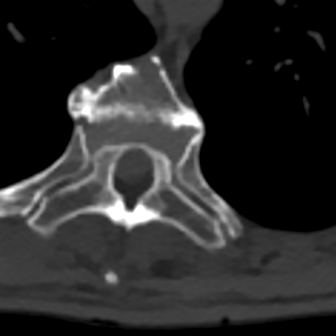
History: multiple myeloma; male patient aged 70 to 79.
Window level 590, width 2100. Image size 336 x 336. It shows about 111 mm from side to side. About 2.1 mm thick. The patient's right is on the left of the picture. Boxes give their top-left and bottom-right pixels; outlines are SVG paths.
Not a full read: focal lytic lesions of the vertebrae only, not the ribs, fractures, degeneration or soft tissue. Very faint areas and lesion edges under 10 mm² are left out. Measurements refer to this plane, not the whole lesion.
Axial CT slice, enlarged on the vertebra, virtual monoenergetic reconstruction at 40 keV; unenhanced low-dose dual-energy scan.
Region: thoracic spine.
The slice cuts parts of T4 and T5.
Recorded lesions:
No focal lytic lesion is marked on this image.